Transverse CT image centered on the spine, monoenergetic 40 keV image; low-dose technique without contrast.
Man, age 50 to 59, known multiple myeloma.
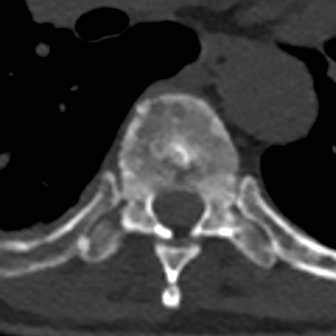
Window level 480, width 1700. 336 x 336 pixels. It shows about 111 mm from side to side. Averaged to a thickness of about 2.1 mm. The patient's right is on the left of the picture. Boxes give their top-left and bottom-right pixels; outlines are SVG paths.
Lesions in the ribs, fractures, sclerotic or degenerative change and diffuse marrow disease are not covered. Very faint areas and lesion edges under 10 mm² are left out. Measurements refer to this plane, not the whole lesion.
The slice lies in the thoracic spine.
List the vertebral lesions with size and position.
11 by 4 mm focal lytic lesion, at x1=151 y1=102 x2=184 y2=117. 7 by 4 mm focal lytic lesion, at x1=176 y1=167 x2=195 y2=180.
Total: two focal lytic lesions. Largest: 11 by 4 mm.